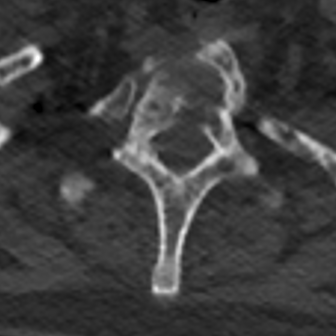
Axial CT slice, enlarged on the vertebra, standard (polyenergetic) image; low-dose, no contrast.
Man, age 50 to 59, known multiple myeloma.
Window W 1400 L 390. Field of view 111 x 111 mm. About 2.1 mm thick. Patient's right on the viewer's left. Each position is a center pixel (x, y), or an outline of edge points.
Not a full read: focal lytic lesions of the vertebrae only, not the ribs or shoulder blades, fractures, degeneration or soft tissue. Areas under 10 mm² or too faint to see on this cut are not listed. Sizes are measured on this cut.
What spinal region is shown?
The slice lies in the thoracic spine.
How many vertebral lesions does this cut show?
One focal osteolytic lesion.
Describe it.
- 18 x 14 mm focal osteolytic lesion, at center (200, 107).